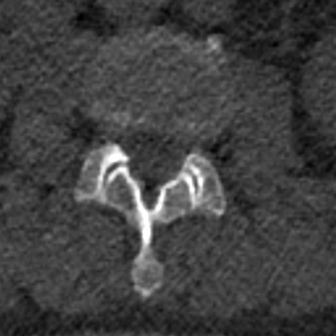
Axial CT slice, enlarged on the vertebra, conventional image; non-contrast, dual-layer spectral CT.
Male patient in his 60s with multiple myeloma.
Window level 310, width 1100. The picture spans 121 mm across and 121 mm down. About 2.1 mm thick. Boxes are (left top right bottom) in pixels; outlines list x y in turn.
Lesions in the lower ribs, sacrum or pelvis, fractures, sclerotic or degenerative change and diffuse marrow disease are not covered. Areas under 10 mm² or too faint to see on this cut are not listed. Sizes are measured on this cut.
The slice lies in the lumbar spine.
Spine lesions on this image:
No lytic lesion is recorded on this cut.